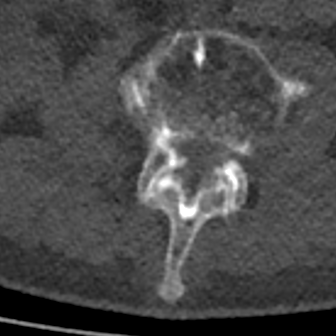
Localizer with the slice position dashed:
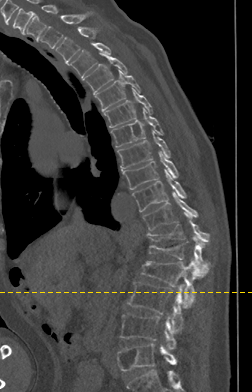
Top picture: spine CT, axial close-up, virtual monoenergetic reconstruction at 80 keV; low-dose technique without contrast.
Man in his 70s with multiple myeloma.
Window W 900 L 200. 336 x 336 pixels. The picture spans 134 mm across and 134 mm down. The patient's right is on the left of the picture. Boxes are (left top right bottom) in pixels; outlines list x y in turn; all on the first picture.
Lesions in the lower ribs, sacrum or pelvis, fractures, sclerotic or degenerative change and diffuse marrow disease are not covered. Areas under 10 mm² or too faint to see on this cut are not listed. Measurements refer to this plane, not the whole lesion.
The slice cuts parts of L2 and L3.
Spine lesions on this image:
50 by 28 mm lytic lesion, seen as 2 separate areas, of which the first was measured, outline (187 53 195 66 190 82 228 80 238 67 241 53 259 61 273 80 276 89 269 100 275 104 276 111 258 108 255 99 248 103 241 96 237 107 246 114 257 114 255 120 243 125 238 122 238 113 231 108 224 115 212 115 202 96 184 95 185 82 179 73 172 81 160 76 163 65 172 67) and outline (207 38 222 39 224 46 222 58 226 65 225 68 217 69 209 62 206 53).
Summary: one lytic lesion.